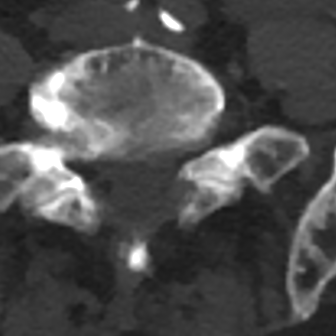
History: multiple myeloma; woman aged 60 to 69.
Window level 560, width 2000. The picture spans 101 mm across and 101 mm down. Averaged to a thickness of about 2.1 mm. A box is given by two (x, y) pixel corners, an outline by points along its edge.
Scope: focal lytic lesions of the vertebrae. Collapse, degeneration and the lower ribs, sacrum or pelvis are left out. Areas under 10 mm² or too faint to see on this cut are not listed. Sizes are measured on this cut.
Axial CT of the spine, zoomed in, 40 keV virtual monoenergetic image; low-dose technique without contrast.
Region: lumbar spine.
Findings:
- 0.6 x 0.5 cm osteolytic lesion, at (108, 54)-(125, 71).